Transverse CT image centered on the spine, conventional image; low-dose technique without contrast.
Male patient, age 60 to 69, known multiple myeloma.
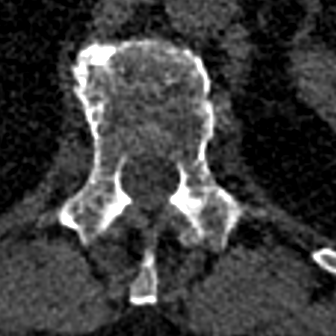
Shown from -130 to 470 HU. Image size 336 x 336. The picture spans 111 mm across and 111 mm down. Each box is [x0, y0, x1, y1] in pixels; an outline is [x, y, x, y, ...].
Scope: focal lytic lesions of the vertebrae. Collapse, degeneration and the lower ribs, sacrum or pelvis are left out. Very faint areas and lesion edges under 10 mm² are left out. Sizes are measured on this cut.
Thoracic and lumbar spine.
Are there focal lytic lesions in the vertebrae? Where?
| Label | Size on this cut | Position |
|---|---|---|
| focal osteolytic lesion | 44 x 34 mm | outline [140, 49, 144, 68, 149, 57, 156, 62, 156, 96, 180, 81, 182, 67, 194, 90, 191, 110, 200, 120, 197, 155, 181, 160, 173, 148, 167, 160, 164, 154, 148, 158, 143, 151, 137, 155, 134, 151, 128, 158, 123, 153, 106, 174, 100, 164, 103, 137, 98, 128, 109, 125, 104, 117, 109, 98, 95, 81, 105, 78, 113, 94, 119, 86, 128, 93, 135, 86, 124, 73] |